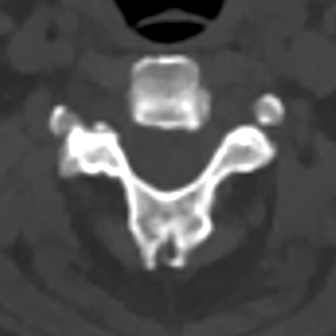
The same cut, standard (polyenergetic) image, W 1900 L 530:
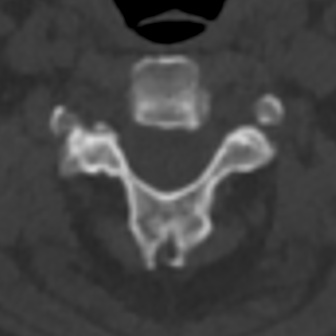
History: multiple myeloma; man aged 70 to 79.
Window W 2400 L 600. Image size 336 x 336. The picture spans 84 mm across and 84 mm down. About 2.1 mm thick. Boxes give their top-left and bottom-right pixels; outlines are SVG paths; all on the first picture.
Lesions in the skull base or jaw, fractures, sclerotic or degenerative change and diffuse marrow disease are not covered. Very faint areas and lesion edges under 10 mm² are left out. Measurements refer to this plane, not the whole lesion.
First image: axial CT of the spine, zoomed in, monoenergetic 40 keV image; non-contrast, dual-layer spectral CT.
Level: C2.
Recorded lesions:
No lytic lesion was outlined on this cut.